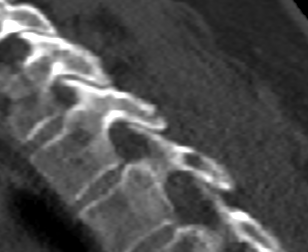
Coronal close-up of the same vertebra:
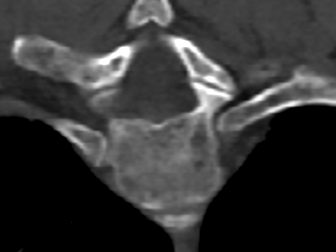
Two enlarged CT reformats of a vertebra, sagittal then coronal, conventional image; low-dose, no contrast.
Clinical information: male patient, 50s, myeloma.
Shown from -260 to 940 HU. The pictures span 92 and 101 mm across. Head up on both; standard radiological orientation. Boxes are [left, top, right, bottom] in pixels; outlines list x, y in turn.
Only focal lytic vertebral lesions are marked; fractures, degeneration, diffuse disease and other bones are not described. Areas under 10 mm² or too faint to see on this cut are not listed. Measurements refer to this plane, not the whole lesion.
Region: cervical and thoracic spine.
Centered on T2. Neighbors in view: C7, T1, T3 and T4.
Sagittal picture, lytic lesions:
- 14 x 12 mm osteolytic lesion, outline [76, 124, 91, 135, 88, 144, 76, 153, 88, 166, 87, 169, 74, 167, 69, 156, 60, 157, 50, 152, 51, 147, 58, 146, 72, 133]; attenuation near 90 HU.
- 9 x 6 mm osteolytic lesion, in 2 parts (size of the first), [99, 193, 127, 211] and [112, 239, 124, 251].
- Partly shown osteolytic lesion, at [174, 238, 192, 251].
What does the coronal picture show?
- 13 x 5 mm osteolytic lesion, at [191, 126, 207, 170]; attenuation near 70 HU.
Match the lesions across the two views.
Sagittal [50, 124, 91, 169] matches coronal [191, 126, 207, 170].